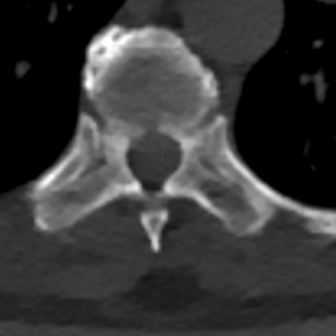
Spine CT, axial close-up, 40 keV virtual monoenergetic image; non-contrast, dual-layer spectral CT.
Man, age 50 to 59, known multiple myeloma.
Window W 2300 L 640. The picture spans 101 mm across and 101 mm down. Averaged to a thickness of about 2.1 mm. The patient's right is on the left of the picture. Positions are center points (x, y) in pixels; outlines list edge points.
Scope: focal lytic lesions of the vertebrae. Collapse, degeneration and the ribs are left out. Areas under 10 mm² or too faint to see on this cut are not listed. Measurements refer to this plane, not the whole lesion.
The slice lies in the thoracic spine.
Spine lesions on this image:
No lytic lesion was outlined on this cut.